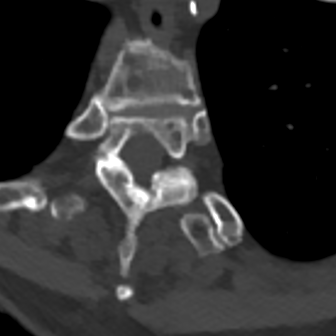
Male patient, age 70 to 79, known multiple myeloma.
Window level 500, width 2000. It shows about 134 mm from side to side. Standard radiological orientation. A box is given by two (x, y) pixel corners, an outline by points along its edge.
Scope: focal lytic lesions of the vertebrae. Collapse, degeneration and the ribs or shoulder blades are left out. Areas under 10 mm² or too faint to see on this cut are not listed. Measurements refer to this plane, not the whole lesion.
Axial CT slice, enlarged on the vertebra, virtual monoenergetic reconstruction at 40 keV; unenhanced low-dose dual-energy scan.
The slice lies in the thoracic spine.
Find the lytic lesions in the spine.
[{"label": "focal lytic lesion", "size": "0.9 x 0.6 cm", "location": "seen as 2 separate areas, of which the first was measured, (127, 75)-(147, 90) and (123, 53)-(141, 69)"}]